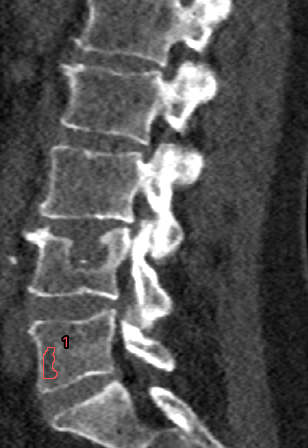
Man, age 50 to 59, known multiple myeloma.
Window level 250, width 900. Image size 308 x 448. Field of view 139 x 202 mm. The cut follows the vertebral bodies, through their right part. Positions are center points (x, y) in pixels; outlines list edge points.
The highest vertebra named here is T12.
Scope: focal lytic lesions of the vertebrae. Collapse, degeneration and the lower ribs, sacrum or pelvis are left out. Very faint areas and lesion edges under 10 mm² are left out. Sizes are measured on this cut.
Sagittal CT reformat of the spine, conventional reconstruction; non-contrast, dual-layer spectral CT.
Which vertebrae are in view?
The image shows T12 to L5.
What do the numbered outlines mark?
1. 14 x 6 mm focal lytic lesion, at center (50, 362); mean about 50 HU.